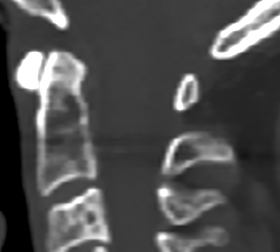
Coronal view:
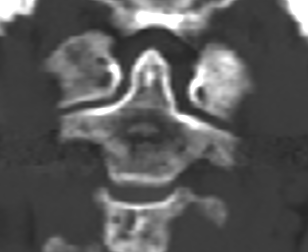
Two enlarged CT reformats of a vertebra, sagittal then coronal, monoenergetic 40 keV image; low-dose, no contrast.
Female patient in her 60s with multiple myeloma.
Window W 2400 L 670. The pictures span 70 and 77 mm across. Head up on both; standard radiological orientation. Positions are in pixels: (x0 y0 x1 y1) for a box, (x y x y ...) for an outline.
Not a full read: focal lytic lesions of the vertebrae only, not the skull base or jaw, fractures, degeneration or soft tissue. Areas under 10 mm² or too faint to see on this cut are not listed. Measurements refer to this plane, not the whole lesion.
Region: cervical spine.
Centered on C2. Also in view: C1, C3 and C4.
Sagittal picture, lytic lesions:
Focal lytic lesion, 1.4 x 0.8 cm, outline (69 96 75 99 79 107 79 117 54 130 65 138 78 139 79 143 74 150 67 143 50 148 45 143 52 130 49 119 68 110 65 99). Focal lytic lesion, 0.6 x 0.3 cm, at (61 225 79 243).
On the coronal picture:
Focal lytic lesion, 1.5 x 0.9 cm, outline (149 111 161 116 164 122 177 126 179 136 161 143 138 143 133 150 129 150 120 136 120 120 145 115).
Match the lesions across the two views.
The lesion at (45 96 79 150) (sagittal) is the one at (120 111 179 150) (coronal): 9 mm front to back, 15 mm side to side, 14 mm tall.